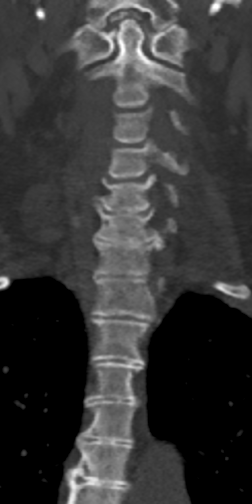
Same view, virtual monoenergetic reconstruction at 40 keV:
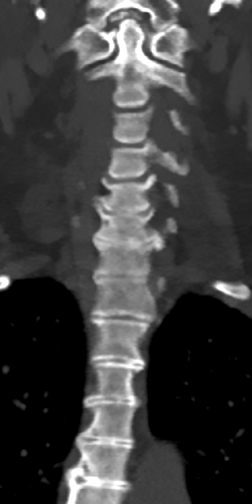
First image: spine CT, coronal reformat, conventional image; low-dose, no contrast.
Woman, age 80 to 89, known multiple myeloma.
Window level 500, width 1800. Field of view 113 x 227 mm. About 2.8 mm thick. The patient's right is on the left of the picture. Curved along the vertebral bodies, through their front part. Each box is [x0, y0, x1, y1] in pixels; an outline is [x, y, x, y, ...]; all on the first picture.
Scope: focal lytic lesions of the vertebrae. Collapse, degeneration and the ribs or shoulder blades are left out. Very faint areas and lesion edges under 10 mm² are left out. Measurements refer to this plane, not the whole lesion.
The image shows C1 to T6.
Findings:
No lytic lesion was outlined on this cut.